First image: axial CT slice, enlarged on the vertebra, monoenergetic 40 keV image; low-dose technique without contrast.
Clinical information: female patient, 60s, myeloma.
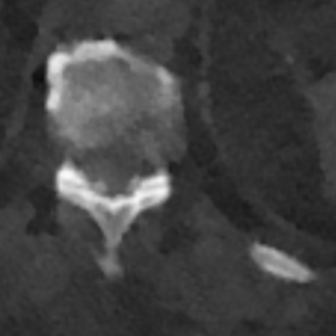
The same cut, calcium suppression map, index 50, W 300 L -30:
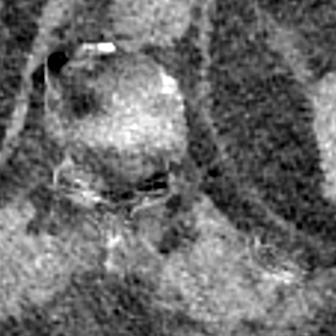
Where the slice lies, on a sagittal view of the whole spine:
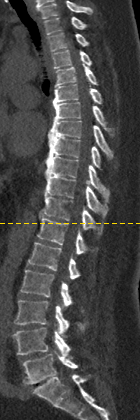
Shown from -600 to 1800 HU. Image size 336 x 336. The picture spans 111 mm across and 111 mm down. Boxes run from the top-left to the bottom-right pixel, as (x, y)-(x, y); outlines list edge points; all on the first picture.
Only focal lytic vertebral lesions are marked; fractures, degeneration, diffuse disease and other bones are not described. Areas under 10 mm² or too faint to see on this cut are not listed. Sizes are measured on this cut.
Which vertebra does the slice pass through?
Levels in the slice: T11 and T12.
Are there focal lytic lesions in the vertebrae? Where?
No focal lytic lesion is marked on this image.